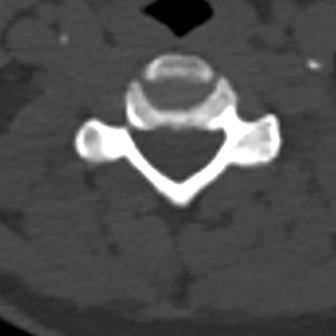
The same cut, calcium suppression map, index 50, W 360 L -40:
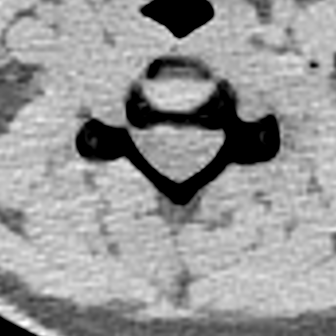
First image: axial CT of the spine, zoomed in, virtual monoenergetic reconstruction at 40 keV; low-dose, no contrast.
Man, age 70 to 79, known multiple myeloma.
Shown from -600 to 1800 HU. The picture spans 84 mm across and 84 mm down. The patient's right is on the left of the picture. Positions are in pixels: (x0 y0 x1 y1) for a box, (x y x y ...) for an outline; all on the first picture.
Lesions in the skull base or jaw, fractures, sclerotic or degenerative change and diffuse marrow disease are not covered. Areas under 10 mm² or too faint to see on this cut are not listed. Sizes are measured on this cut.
The slice lies in the cervical spine.
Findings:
No lytic lesion is recorded on this cut.